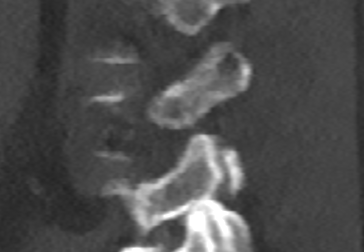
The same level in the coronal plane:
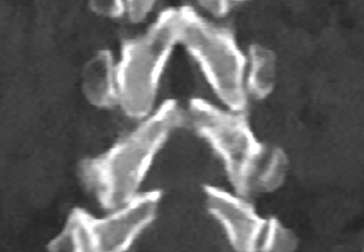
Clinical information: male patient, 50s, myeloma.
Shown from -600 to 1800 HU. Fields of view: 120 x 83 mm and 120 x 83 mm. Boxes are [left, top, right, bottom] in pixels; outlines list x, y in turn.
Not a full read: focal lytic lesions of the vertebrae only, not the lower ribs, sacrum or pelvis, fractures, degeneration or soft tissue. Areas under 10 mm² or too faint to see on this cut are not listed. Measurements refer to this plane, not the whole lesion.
Spine CT, one level in sagittal and coronal reformats, monoenergetic 40 keV image; low-dose technique without contrast.
The pictures show the lumbar spine.
Centered on L4. Also in view: L2, L3 and L5.
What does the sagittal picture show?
[{"label": "focal osteolytic lesion", "size": "8 x 6 mm", "location": "[217, 53, 236, 74]"}]
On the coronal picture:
[{"label": "focal osteolytic lesion", "size": "8 x 6 mm", "location": "[85, 61, 105, 82]"}]
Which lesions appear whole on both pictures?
The lesion at [217, 53, 236, 74] (sagittal) is the one at [85, 61, 105, 82] (coronal): 6 mm front to back, 7 mm side to side, 7 mm tall.